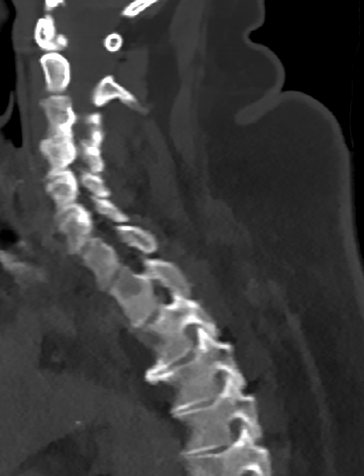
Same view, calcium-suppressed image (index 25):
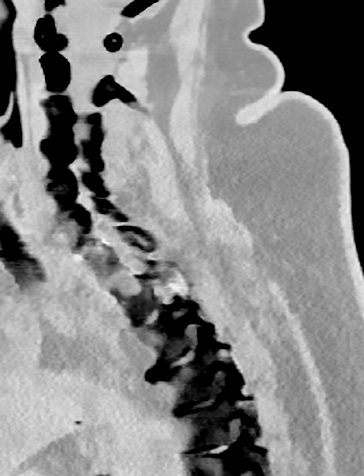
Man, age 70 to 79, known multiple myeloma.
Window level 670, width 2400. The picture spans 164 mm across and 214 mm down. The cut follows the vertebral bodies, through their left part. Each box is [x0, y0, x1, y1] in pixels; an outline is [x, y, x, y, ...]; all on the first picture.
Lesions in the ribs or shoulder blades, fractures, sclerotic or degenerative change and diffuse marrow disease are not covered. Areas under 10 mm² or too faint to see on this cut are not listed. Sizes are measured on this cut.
First image: sagittal reconstruction of a spine CT, monoenergetic 40 keV image; low-dose, no contrast.
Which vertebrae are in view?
The image shows C1 to T5.
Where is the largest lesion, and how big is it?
No focal lytic lesion is marked on this image.